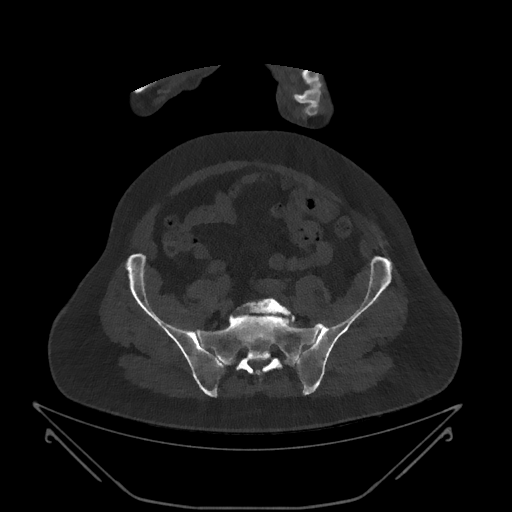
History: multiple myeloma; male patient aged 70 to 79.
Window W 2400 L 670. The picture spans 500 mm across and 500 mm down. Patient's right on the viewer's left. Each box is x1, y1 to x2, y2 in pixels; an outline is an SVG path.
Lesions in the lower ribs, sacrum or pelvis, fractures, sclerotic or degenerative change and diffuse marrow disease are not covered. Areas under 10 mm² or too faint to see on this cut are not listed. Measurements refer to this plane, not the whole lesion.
Axial CT slice of the trunk, 40 keV virtual monoenergetic image; low-dose technique without contrast.
The slice lies in the lumbar spine.
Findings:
No focal lytic lesion is marked on this image.